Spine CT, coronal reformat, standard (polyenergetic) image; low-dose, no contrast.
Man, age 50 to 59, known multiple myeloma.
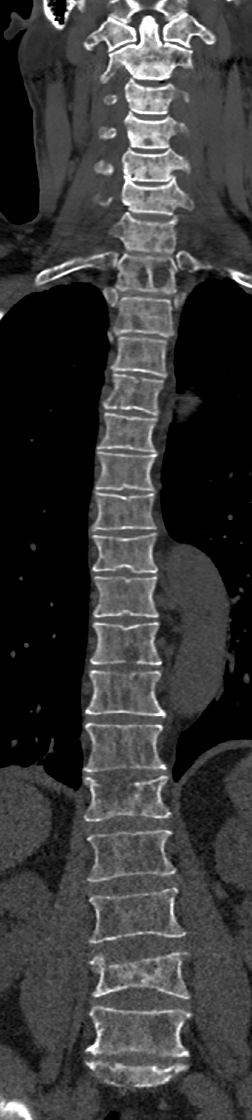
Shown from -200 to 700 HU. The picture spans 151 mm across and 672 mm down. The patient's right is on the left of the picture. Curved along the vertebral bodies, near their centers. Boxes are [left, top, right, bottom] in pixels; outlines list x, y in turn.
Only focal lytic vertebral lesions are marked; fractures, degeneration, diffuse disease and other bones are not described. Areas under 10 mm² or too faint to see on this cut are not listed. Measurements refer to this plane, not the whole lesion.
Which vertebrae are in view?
The image shows C1 to L5.
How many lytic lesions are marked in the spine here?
21 focal lytic lesions.
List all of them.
- 0.7 x 0.6 cm focal lytic lesion, at [171, 52, 182, 62].
- 0.5 x 0.3 cm focal lytic lesion, at [145, 139, 152, 144].
- 1.8 x 1.1 cm focal lytic lesion, in 2 parts (size of the first), [152, 260, 170, 287] and [138, 268, 147, 284].
- 0.7 x 0.4 cm focal lytic lesion, at [116, 317, 123, 326].
- 0.9 x 0.6 cm focal lytic lesion, at [132, 316, 141, 327].
- 0.8 x 0.6 cm focal lytic lesion, at [129, 343, 139, 354].
- 1.9 x 0.5 cm focal lytic lesion, in 3 parts (size of the first), [110, 378, 126, 405], [130, 392, 142, 405] and [136, 383, 140, 390].
- 0.6 x 0.3 cm focal lytic lesion, at [108, 462, 112, 471].
- 0.6 x 0.3 cm focal lytic lesion, at [104, 515, 109, 524].
- 1.2 x 1.1 cm focal lytic lesion, at [122, 644, 140, 662].
- 1.3 x 0.5 cm focal lytic lesion, in 3 parts (size of the first), [121, 688, 129, 709], [101, 692, 107, 706] and [110, 689, 117, 704].
- 1.0 x 0.3 cm focal lytic lesion, in 2 parts (size of the first), [145, 679, 150, 694] and [133, 675, 138, 681].
- 1.6 x 0.4 cm focal lytic lesion, at [115, 730, 121, 756].
- 1.4 x 0.6 cm focal lytic lesion, in 2 parts (size of the first), [142, 741, 152, 764] and [135, 742, 140, 762].
- 2.4 x 1.4 cm focal lytic lesion, in 2 parts (size of the first), [96, 785, 135, 807] and [142, 786, 152, 802].
- 1.1 x 0.8 cm focal lytic lesion, at [99, 844, 112, 861].
- 2.4 x 1.0 cm focal lytic lesion, at [146, 834, 163, 870].
- 2.5 x 1.8 cm focal lytic lesion, at [98, 900, 127, 939].
- 1.5 x 0.6 cm focal lytic lesion, at [159, 905, 169, 928].
- 1.1 x 0.8 cm focal lytic lesion, at [104, 971, 117, 987].
- 1.7 x 1.5 cm focal lytic lesion, at [147, 1016, 174, 1043].